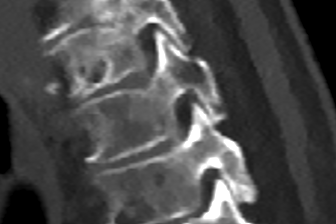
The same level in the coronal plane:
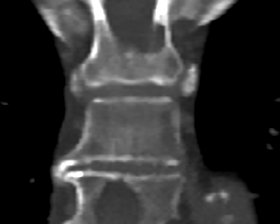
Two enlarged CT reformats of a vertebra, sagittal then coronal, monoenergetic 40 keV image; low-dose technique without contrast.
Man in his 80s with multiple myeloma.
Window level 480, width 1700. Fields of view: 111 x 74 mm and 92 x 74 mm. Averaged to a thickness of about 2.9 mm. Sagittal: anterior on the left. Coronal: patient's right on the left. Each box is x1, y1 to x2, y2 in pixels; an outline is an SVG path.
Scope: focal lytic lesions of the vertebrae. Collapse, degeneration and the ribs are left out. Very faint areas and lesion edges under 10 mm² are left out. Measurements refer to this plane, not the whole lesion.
Thoracic spine.
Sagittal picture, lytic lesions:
- Focal lytic lesion, 8 x 4 mm, at x1=88 y1=61 x2=104 y2=82.
- Focal lytic lesion, 20 x 11 mm, outline M99 103L128 104V119L147 123L153 127L147 140L127 144L121 137L115 136L118 133L112 128L116 125L115 122L100 112Z.
- Focal lytic lesion, 8 x 7 mm, at x1=180 y1=62 x2=202 y2=84.
- Focal lytic lesion, partly visible, at x1=115 y1=197 x2=152 y2=223.
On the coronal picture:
Focal lytic lesion, 11 x 6 mm, at x1=142 y1=26 x2=164 y2=52.
Focal lytic lesion, 15 x 6 mm, at x1=161 y1=111 x2=181 y2=152.
Focal lytic lesion, partly visible, at x1=91 y1=180 x2=143 y2=223.
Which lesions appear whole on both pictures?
Sagittal x1=98 y1=103 x2=153 y2=144 matches coronal x1=161 y1=111 x2=181 y2=152; AP 18 mm, transverse 7 mm, craniocaudal 14 mm.